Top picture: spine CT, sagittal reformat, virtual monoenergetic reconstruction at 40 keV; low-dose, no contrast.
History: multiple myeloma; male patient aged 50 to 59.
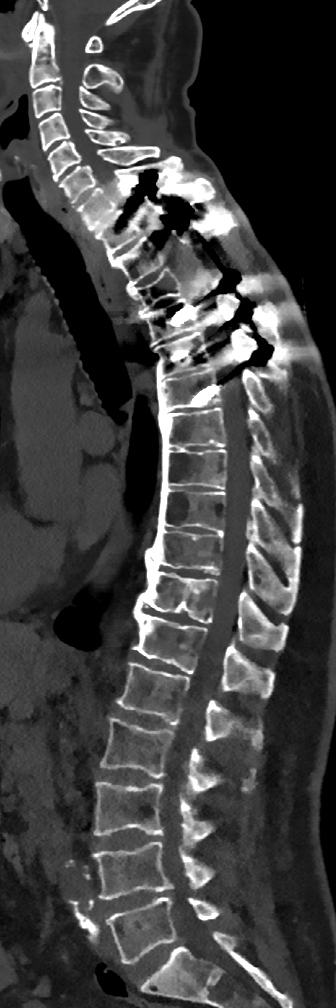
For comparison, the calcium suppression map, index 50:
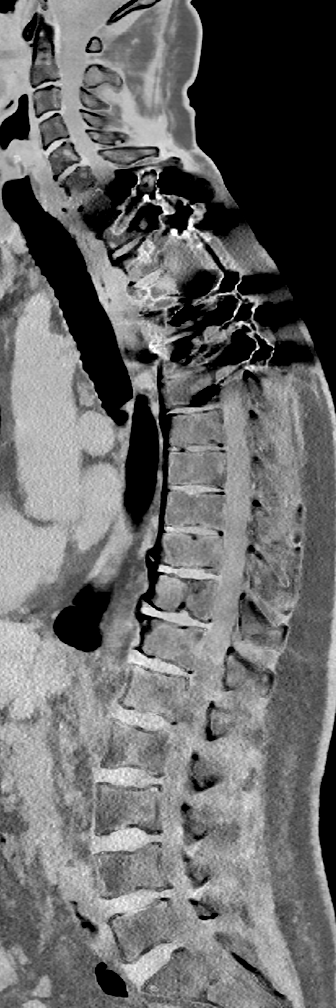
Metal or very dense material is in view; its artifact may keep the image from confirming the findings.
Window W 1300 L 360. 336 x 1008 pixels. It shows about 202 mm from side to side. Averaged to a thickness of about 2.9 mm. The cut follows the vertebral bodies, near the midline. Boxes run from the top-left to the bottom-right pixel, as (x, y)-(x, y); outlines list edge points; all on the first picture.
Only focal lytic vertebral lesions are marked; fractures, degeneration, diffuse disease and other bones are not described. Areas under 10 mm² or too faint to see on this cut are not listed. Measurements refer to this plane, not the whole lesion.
Levels shown: C1 to L5.
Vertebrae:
C1: (22, 11)-(102, 52); C2: (29, 16)-(122, 92); C3: (32, 84)-(109, 117); C4: (38, 109)-(110, 149); C5: (48, 129)-(128, 180); C6: (60, 146)-(159, 202); C7: (77, 157)-(181, 229); T1: (96, 181)-(213, 261); T2: (112, 216)-(233, 287); T3: (128, 269)-(181, 313); T4: (143, 296)-(254, 345); T5: (154, 330)-(286, 384); T6: (157, 369)-(270, 413); T7: (159, 408)-(294, 482); T8: (162, 450)-(303, 541); T9: (159, 485)-(299, 583); T10: (148, 526)-(296, 614); T11: (134, 552)-(288, 650); T12: (133, 611)-(274, 698); L1: (117, 663)-(262, 744); L2: (100, 718)-(254, 793); L3: (94, 782)-(210, 845); L4: (93, 842)-(210, 898); L5: (107, 898)-(217, 963)
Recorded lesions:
Focal lytic lesion, 15 x 6 mm, at (35, 44)-(50, 64). 5 x 3 mm focal lytic lesion, at (64, 150)-(71, 156). 5 x 3 mm focal lytic lesion, at (81, 173)-(88, 177). Focal lytic lesion, 18 x 12 mm, seen as 2 separate areas, of which the first was measured, (151, 275)-(176, 298) and (140, 290)-(146, 295). Focal lytic lesion, 7 x 6 mm, at (192, 339)-(201, 349). 17 x 12 mm focal lytic lesion, at (170, 419)-(190, 443). Focal lytic lesion, 19 x 16 mm, at (169, 453)-(195, 481). 12 x 4 mm focal lytic lesion, at (217, 454)-(223, 472). Focal lytic lesion, 21 x 14 mm, at (167, 492)-(189, 524). 8 x 6 mm focal lytic lesion, at (214, 503)-(223, 515). Focal lytic lesion, 7 x 5 mm, at (212, 542)-(219, 552). Focal lytic lesion, 6 x 5 mm, seen as 2 separate areas, of which the first was measured, (177, 635)-(186, 642) and (192, 642)-(198, 648). Focal lytic lesion, 10 x 9 mm, at (138, 680)-(153, 695). Focal lytic lesion, 10 x 8 mm, at (139, 803)-(154, 817). 14 x 8 mm focal lytic lesion, at (144, 862)-(161, 882). Focal lytic lesion, 8 x 5 mm, at (115, 923)-(123, 934). 6 x 3 mm focal lytic lesion, at (134, 922)-(140, 928). Focal lytic lesion, 13 x 8 mm, at (157, 915)-(171, 933).
Summary: 18 focal lytic lesions. The largest measures 21 x 14 mm.